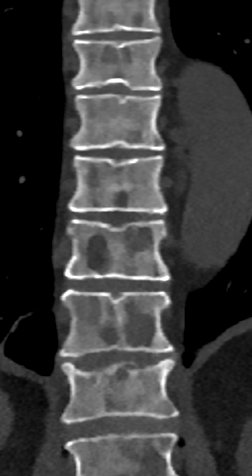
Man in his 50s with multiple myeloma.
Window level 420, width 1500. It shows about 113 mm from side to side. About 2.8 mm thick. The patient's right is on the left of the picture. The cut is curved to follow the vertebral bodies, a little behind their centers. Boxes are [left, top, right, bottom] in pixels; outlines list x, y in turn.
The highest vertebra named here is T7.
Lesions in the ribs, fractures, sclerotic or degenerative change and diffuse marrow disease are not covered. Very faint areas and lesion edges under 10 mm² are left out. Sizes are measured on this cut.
Coronal CT reformat of the spine, 40 keV virtual monoenergetic image; low-dose, no contrast.
The image shows T7 to L2.
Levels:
T7: [72, 0, 159, 34]; T8: [72, 37, 161, 89]; T9: [71, 95, 163, 148]; T10: [70, 156, 165, 212]; T11: [64, 220, 170, 280]; T12: [60, 290, 172, 356]; L1: [62, 360, 178, 422]; L2: [66, 434, 178, 475]
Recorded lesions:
| Label | Size on this cut | Position |
|---|---|---|
| focal lytic lesion | 0.6 x 0.3 cm | [134, 16, 141, 26] |
| focal lytic lesion | 0.6 x 0.3 cm | [132, 131, 139, 142] |
| focal lytic lesion | 1.1 x 0.8 cm | [115, 188, 134, 206] |
| focal lytic lesion | 1.8 x 1.2 cm | outline [99, 234, 102, 235, 106, 242, 109, 256, 108, 269, 102, 273, 86, 265, 87, 257, 83, 252, 88, 240] |
| focal lytic lesion | 1.6 x 1.3 cm | outline [128, 226, 131, 226, 134, 229, 141, 227, 149, 228, 153, 242, 148, 249, 135, 251, 132, 256, 128, 255, 127, 249, 124, 248, 125, 244, 121, 242, 121, 233] |
| focal lytic lesion | 0.8 x 0.5 cm | [123, 263, 137, 275] |
| focal lytic lesion | 0.9 x 0.8 cm | [99, 325, 118, 344] |
| focal lytic lesion | 2.3 x 1.5 cm | outline [131, 298, 134, 299, 138, 311, 153, 317, 154, 332, 151, 337, 153, 343, 149, 346, 133, 346, 125, 340, 125, 333, 122, 330, 123, 326, 129, 320, 129, 315, 125, 312, 125, 305] |
| focal lytic lesion | 0.7 x 0.5 cm | seen as 2 separate areas, of which the first was measured, [105, 399, 116, 411] and [117, 372, 128, 378] |
| focal lytic lesion | partly visible | seen as 2 separate areas, outline [146, 438, 151, 438, 151, 444, 165, 460, 165, 475, 146, 475, 141, 462, 142, 456, 146, 455] and [160, 438, 167, 450] |